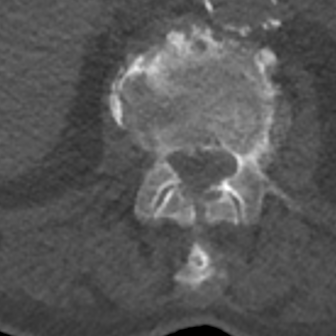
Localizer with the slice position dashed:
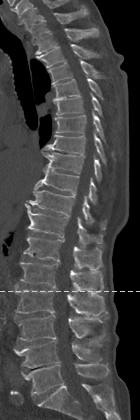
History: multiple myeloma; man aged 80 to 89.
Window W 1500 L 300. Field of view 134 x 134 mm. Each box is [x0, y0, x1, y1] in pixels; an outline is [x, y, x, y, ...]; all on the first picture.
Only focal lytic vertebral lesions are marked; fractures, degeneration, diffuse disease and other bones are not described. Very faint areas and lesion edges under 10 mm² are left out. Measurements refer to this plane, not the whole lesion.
Top picture: spine CT, axial close-up, conventional reconstruction; low-dose technique without contrast.
The slice cuts parts of L1 and L2.
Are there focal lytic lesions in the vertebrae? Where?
No lytic lesion was outlined on this cut.